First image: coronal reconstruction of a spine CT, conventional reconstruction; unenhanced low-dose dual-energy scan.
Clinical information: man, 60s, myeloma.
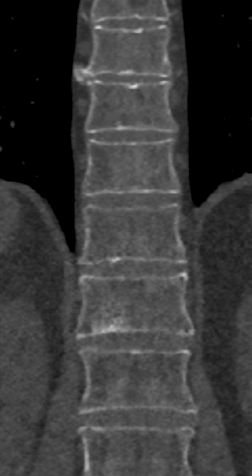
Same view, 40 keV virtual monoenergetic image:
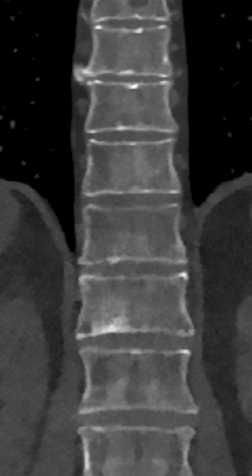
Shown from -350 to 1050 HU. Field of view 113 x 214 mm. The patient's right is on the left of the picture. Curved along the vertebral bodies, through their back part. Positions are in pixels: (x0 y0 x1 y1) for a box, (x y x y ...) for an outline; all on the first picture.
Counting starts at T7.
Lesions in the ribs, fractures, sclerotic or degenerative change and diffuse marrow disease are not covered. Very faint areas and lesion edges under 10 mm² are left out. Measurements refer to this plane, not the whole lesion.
Vertebrae in view: T7 to L2.
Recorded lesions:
[{"label": "focal osteolytic lesion", "size": "partly shown", "location": "(127 0 148 8)"},
{"label": "focal osteolytic lesion", "size": "17 mm", "location": "(92 145 110 179)", "density": "mean about 30 HU"},
{"label": "focal osteolytic lesion", "size": "5 mm", "location": "(83 322 90 332)"},
{"label": "focal osteolytic lesion", "size": "13 mm", "location": "(91 358 110 383)", "density": "mean about 0 HU"},
{"label": "focal osteolytic lesion", "size": "5 mm", "location": "(130 363 138 372)"},
{"label": "focal osteolytic lesion", "size": "7 mm", "location": "(167 460 182 472)"}]